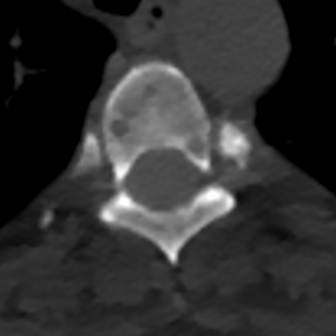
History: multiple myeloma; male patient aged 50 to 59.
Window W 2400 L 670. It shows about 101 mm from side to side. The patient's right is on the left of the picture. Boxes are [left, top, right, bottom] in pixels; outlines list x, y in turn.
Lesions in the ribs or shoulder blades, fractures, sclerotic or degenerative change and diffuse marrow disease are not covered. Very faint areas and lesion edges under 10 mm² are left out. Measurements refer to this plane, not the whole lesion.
Axial CT slice, enlarged on the vertebra, 40 keV virtual monoenergetic image; low-dose technique without contrast.
Thoracic spine.
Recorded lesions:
5 x 5 mm lytic lesion, seen as 2 separate areas, of which the first was measured, [111, 120, 128, 135] and [142, 84, 157, 96].
In all, one lytic lesion on this image.